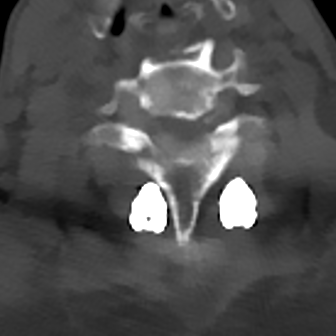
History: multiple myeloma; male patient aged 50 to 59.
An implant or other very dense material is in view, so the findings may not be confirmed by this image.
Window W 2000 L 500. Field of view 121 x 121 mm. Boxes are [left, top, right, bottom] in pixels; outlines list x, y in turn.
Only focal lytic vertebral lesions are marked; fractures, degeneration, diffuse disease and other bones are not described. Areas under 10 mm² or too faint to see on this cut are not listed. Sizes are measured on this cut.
Axial CT of the spine, zoomed in, monoenergetic 40 keV image; unenhanced low-dose dual-energy scan.
Cervical spine.
Levels in the slice: C6 and C7.
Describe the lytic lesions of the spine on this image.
No lytic lesion was outlined on this cut.